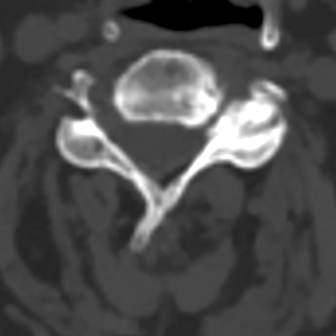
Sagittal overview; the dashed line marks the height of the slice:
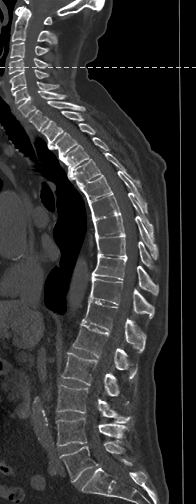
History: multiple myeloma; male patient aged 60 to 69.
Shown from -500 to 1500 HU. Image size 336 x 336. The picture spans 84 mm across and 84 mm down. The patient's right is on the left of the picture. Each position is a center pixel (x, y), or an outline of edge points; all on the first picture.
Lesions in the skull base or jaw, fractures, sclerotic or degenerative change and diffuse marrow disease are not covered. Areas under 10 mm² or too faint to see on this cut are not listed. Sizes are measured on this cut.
Top picture: spine CT, axial close-up, 40 keV virtual monoenergetic image; low-dose technique without contrast.
Levels in the slice: C4 and C5.
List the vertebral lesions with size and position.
No focal lytic lesion is marked on this image.